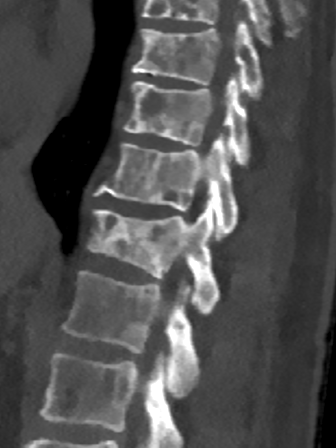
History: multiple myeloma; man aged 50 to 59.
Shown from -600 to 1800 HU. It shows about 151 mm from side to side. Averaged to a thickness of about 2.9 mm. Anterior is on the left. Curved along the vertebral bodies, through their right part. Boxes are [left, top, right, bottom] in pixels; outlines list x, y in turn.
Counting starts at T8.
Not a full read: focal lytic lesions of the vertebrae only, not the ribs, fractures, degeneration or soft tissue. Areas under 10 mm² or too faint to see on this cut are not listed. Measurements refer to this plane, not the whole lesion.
Spine CT, sagittal reformat, 40 keV virtual monoenergetic image; low-dose, no contrast.
Vertebrae in view: T8 to L3.
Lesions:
- Partly shown focal osteolytic lesion, in 2 parts, [170, 0, 195, 16] and [151, 4, 164, 14].
- 11 x 6 mm focal osteolytic lesion, in 2 parts (size of the first), [149, 47, 167, 69] and [178, 62, 184, 73].
- 14 x 11 mm focal osteolytic lesion, at [142, 90, 165, 118].
- 6 x 5 mm focal osteolytic lesion, at [164, 190, 177, 201].
- 5 x 3 mm focal osteolytic lesion, at [181, 193, 188, 203].
- 8 x 5 mm focal osteolytic lesion, at [105, 216, 115, 231].
- 6 x 4 mm focal osteolytic lesion, at [118, 241, 127, 252].
- 8 x 6 mm focal osteolytic lesion, at [151, 225, 165, 241].
- 13 x 8 mm focal osteolytic lesion, at [60, 387, 78, 415].
- 11 x 5 mm focal osteolytic lesion, at [103, 369, 115, 392].